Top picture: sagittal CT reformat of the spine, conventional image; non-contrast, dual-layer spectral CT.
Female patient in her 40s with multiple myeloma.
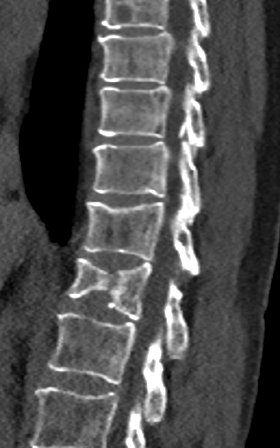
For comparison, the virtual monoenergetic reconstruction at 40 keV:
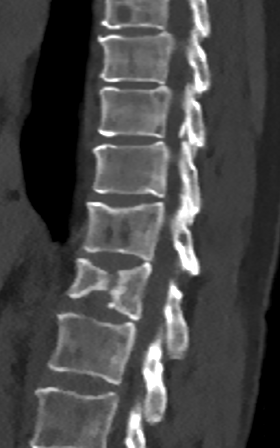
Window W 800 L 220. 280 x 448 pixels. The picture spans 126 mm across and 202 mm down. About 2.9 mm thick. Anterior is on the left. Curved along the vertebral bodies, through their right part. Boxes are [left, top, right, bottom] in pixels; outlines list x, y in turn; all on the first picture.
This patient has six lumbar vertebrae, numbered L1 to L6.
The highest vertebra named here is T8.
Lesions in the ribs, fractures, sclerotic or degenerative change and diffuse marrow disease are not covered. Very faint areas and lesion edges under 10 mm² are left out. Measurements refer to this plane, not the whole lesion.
Levels shown: T8 to L3.
Vertebrae:
T8: [103, 0, 210, 36]; T9: [100, 34, 210, 93]; T10: [100, 86, 204, 147]; T11: [93, 131, 201, 221]; T12: [83, 201, 199, 275]; L1: [67, 258, 188, 355]; L2: [48, 312, 166, 422]; L3: [31, 387, 145, 447]
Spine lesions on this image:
8 by 6 mm focal osteolytic lesion, at [117, 6, 129, 22]. 4 by 4 mm focal osteolytic lesion, at [141, 13, 150, 21]. Focal osteolytic lesion, 8 by 4 mm, at [127, 54, 136, 72]. 8 by 4 mm focal osteolytic lesion, at [104, 227, 112, 243]. Focal osteolytic lesion, 12 by 4 mm, at [121, 219, 129, 244]. Focal osteolytic lesion, 5 by 3 mm, at [74, 347, 81, 356].
In all, six focal osteolytic lesions on this image. Largest: 12 by 4 mm.